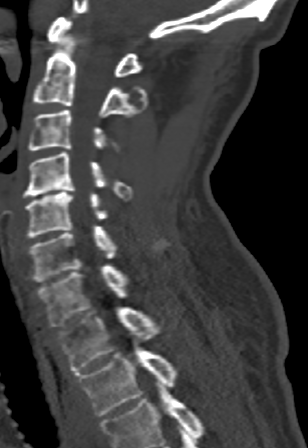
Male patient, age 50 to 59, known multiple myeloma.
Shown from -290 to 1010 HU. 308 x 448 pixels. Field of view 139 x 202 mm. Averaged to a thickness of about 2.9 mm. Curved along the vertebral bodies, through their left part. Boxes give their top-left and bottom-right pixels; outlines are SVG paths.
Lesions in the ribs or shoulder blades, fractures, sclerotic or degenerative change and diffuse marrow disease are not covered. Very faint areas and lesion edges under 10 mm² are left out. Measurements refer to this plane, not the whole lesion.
Spine CT, sagittal reformat, standard (polyenergetic) image; unenhanced low-dose dual-energy scan.
Levels shown: C1 to T4.
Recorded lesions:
- Lytic lesion, 6 by 2 mm, at x1=34 y1=132 x2=39 y2=144.
- Lytic lesion, 13 by 7 mm, at x1=51 y1=247 x2=74 y2=267.
- Lytic lesion, 9 by 5 mm, at x1=69 y1=326 x2=88 y2=338.
- Lytic lesion, 4 by 2 mm, at x1=114 y1=362 x2=123 y2=367.
- Lytic lesion, 11 by 6 mm, at x1=106 y1=420 x2=127 y2=434.